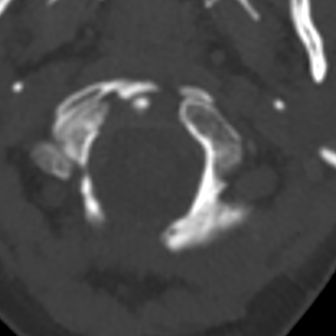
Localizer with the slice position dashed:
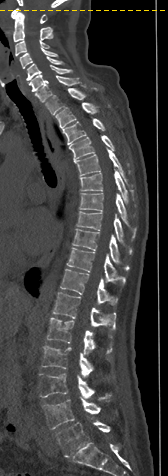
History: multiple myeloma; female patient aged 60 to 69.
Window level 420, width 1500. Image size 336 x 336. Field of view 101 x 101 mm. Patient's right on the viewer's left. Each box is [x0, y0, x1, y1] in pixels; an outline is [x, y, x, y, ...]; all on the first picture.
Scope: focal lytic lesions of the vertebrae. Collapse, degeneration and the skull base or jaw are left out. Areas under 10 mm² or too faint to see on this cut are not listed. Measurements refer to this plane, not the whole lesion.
First image: transverse CT image centered on the spine, monoenergetic 80 keV image; low-dose technique without contrast.
Level: C1.
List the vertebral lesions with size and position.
No lytic lesion is recorded on this cut.